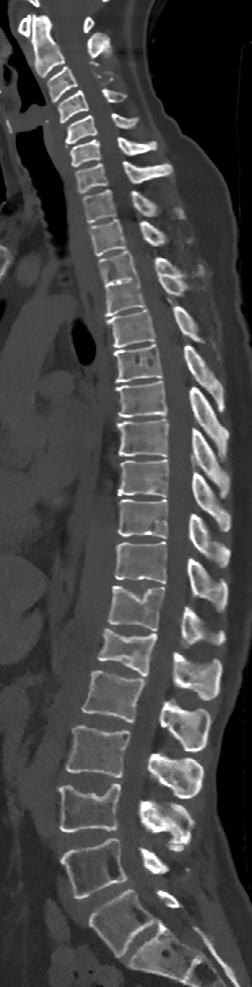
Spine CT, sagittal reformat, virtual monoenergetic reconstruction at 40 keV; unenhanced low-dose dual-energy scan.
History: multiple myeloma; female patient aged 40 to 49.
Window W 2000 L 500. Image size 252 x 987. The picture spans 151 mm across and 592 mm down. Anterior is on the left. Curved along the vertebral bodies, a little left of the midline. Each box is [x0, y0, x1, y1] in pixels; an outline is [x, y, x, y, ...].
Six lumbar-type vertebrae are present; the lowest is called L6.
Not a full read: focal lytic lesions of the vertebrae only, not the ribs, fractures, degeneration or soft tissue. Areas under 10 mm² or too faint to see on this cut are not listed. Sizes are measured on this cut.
The image shows C1 to L6.
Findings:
[{"label": "focal lytic lesion", "size": "6 by 3 mm", "location": "[65, 77, 72, 84]"},
{"label": "focal lytic lesion", "size": "4 by 3 mm", "location": "[86, 177, 91, 183]"},
{"label": "focal lytic lesion", "size": "10 by 5 mm", "location": "[107, 263, 116, 279]"},
{"label": "focal lytic lesion", "size": "6 by 3 mm", "location": "[126, 271, 134, 277]"},
{"label": "focal lytic lesion", "size": "5 by 3 mm", "location": "[135, 354, 139, 362]"},
{"label": "focal lytic lesion", "size": "5 by 3 mm", "location": "[148, 359, 152, 365]"},
{"label": "focal lytic lesion", "size": "6 by 3 mm", "location": "[150, 521, 155, 531]"},
{"label": "focal lytic lesion", "size": "8 by 4 mm", "location": "[176, 775, 184, 786]"},
{"label": "focal lytic lesion", "size": "15 by 7 mm", "location": "[64, 790, 75, 815]"},
{"label": "focal lytic lesion", "size": "11 by 6 mm", "location": "[70, 860, 82, 874]"},
{"label": "focal lytic lesion", "size": "14 by 7 mm", "location": "[107, 856, 118, 878]"},
{"label": "focal lytic lesion", "size": "13 by 6 mm", "location": "[130, 906, 145, 922]"}]